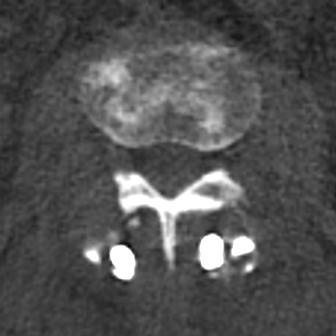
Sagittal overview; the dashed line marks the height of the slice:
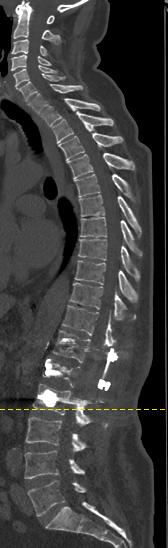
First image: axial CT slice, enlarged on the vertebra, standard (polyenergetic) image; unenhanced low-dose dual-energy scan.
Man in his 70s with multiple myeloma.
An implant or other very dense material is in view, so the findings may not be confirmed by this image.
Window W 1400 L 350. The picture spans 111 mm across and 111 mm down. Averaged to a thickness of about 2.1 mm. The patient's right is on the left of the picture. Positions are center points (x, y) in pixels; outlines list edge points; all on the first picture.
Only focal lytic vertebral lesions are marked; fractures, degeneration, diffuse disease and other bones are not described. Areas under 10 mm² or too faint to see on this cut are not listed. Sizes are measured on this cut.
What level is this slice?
Level: L2.
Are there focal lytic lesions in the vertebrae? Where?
No lytic lesion is recorded on this cut.